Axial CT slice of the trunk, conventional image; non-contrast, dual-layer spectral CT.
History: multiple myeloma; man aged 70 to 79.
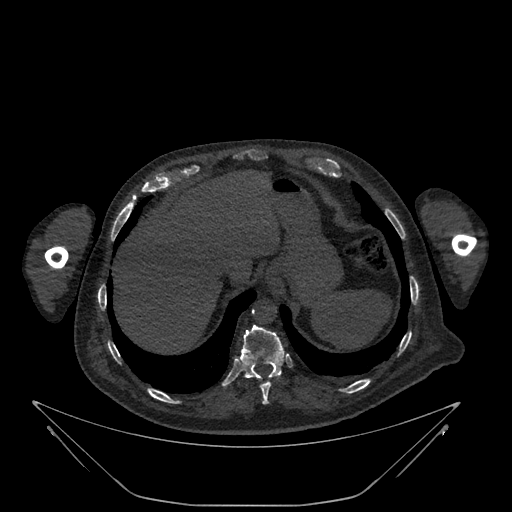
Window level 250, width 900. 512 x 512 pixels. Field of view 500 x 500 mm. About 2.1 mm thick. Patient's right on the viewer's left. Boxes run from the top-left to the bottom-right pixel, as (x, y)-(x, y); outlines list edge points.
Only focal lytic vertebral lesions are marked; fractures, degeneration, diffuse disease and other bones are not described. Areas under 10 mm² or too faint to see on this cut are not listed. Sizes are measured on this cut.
Thoracic spine.
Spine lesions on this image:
3.0 x 2.1 cm osteolytic lesion, outline (256, 331) (259, 334) (261, 332) (262, 337) (266, 340) (269, 338) (267, 336) (269, 336) (270, 338) (272, 337) (272, 341) (275, 342) (273, 347) (272, 348) (271, 346) (269, 346) (267, 348) (260, 346) (259, 350) (252, 353) (249, 348) (250, 346) (246, 341) (246, 338) (249, 335) (254, 336) (256, 334); about 40 HU inside. 1.0 x 0.7 cm osteolytic lesion, at (256, 356)-(263, 364); about 30 HU inside.
Total: two osteolytic lesions. Largest: 3.0 x 2.1 cm.